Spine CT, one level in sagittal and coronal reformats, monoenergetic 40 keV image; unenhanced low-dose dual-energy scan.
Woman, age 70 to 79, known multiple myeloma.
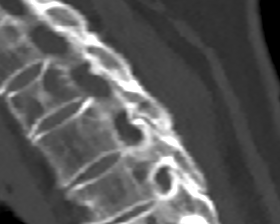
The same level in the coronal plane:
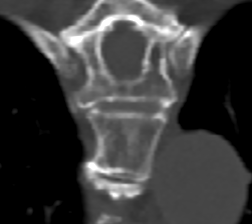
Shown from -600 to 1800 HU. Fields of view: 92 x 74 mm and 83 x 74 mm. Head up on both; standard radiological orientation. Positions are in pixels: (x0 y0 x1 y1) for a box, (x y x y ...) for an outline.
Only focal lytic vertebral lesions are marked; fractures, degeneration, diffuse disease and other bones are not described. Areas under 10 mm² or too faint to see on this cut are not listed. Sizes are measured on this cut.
Region: thoracic spine.
Centered on T4. Neighbors in view: T2, T3, T5 and T6.
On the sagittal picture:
Osteolytic lesion, partly shown, at (0 52 19 79). 0.8 x 0.6 cm osteolytic lesion, at (24 99 43 123). Osteolytic lesion, 1.0 x 0.6 cm, at (44 67 63 96). 1.6 x 1.1 cm osteolytic lesion, outline (71 128 74 128 81 138 80 141 75 140 72 145 80 151 86 146 90 151 81 158 80 163 65 168 62 159 54 155 52 147 44 141 44 138 48 135 59 137 62 132 69 131). 0.7 x 0.5 cm osteolytic lesion, at (133 162 149 183).
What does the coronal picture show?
1.3 x 0.6 cm osteolytic lesion, outline (154 47 159 49 156 71 164 80 164 83 160 85 145 83 145 76 151 69 151 51). Osteolytic lesion, 1.8 x 1.2 cm, in 2 parts (size of the first), outline (111 122 120 123 120 129 126 139 126 158 129 162 136 157 137 153 144 154 144 162 138 168 131 169 124 166 120 157 112 165 107 162 107 154 113 150 113 141 116 136 110 128) and (139 124 156 143).
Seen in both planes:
Sagittal (44 67 63 96) matches coronal (145 47 164 85); AP 6 mm, transverse 6 mm, craniocaudal 13 mm.